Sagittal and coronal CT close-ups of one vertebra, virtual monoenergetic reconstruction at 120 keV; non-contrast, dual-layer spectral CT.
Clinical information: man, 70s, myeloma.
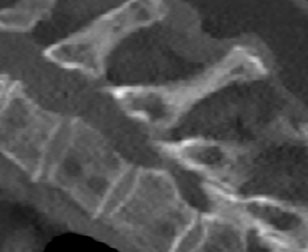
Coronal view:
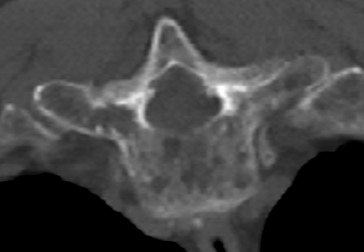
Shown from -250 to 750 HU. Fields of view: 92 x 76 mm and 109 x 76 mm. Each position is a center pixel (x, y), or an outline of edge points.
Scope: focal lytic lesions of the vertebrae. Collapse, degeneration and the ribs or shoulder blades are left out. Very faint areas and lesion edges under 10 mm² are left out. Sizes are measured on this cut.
Region: cervical and thoracic spine.
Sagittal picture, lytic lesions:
| Label | Size on this cut | Position |
|---|---|---|
| focal lytic lesion | 6 x 5 mm | center (72, 166) |
| focal lytic lesion | 6 x 5 mm | center (96, 184) |
| focal lytic lesion | partly visible | center (221, 241) |
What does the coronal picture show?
| Label | Size on this cut | Position |
|---|---|---|
| focal lytic lesion | 12 x 7 mm | center (113, 121) |
| focal lytic lesion | 6 x 4 mm | center (158, 184) |
| focal lytic lesion | 7 x 5 mm | seen as 2 separate areas, of which the first was measured, center (172, 149) and center (187, 176) |
| focal lytic lesion | 5 x 4 mm | seen as 2 separate areas, of which the first was measured, center (243, 180) and center (241, 157) |
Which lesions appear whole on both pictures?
The lesion at center (96, 184) (sagittal) is the one at center (158, 184) (coronal).